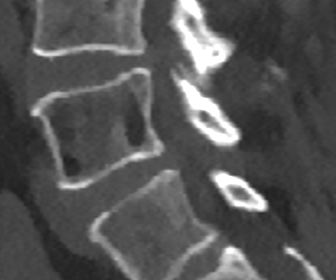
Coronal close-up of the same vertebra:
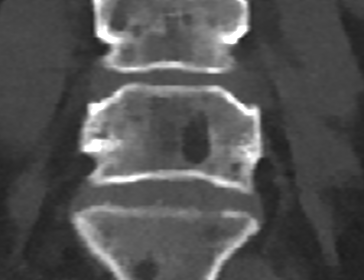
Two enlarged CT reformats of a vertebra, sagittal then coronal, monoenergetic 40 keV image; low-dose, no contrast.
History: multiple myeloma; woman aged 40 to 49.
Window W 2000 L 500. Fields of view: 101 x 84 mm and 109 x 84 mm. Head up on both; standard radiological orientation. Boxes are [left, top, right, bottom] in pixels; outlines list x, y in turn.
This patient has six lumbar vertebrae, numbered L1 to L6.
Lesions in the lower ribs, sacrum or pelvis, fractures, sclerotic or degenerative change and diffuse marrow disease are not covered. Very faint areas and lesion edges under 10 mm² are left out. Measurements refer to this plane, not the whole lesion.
Region: lumbar spine.
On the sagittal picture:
| Label | Size on this cut | Position |
|---|---|---|
| focal lytic lesion | 11 x 7 mm | [50, 112, 74, 145] |
| focal lytic lesion | 8 x 5 mm | [63, 152, 81, 175] |
| focal lytic lesion | 16 x 6 mm | [125, 94, 143, 145] |
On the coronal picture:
| Finding | Size | Location |
|---|---|---|
| focal lytic lesion | partly shown | [111, 0, 127, 30] |
| focal lytic lesion | 16 x 9 mm | [181, 112, 210, 164] |
| focal lytic lesion | partly shown | [133, 258, 155, 279] |
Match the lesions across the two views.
Sagittal [125, 94, 143, 145] matches coronal [181, 112, 210, 164]; AP 6 mm, transverse 9 mm, craniocaudal 16 mm.